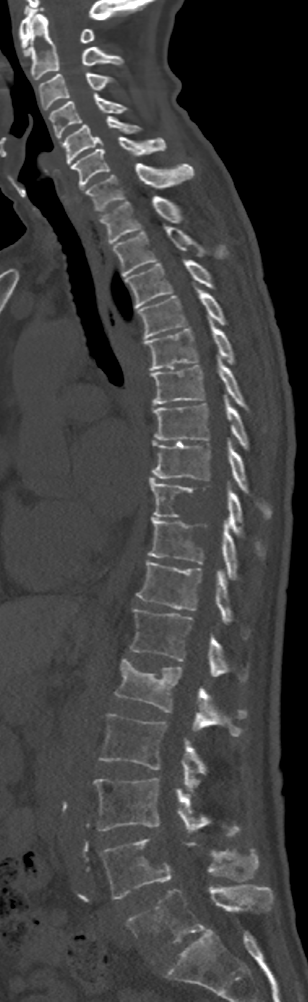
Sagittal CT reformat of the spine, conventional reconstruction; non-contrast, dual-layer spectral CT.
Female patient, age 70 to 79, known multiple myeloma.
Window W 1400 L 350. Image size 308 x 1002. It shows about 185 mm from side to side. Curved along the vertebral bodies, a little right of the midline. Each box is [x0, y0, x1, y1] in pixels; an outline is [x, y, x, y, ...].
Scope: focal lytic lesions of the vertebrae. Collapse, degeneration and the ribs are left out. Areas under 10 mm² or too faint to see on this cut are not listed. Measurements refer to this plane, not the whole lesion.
Levels shown: C1 to L5.
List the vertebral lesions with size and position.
| Finding | Size | Location |
|---|---|---|
| osteolytic lesion | 14 x 10 mm | [34, 36, 50, 58] |
| osteolytic lesion | 8 x 5 mm | [55, 117, 67, 125] |
| osteolytic lesion | 4 x 3 mm | [126, 261, 130, 267] |
| osteolytic lesion | 5 x 3 mm | [172, 231, 177, 237] |
| osteolytic lesion | 6 x 4 mm | [181, 336, 187, 345] |
| osteolytic lesion | 8 x 3 mm | [164, 458, 169, 470] |
| osteolytic lesion | 33 x 14 mm | in 2 parts (size of the first), outline [197, 487, 201, 487, 203, 491, 209, 487, 216, 487, 223, 490, 223, 493, 220, 500, 194, 506, 192, 511, 188, 514, 176, 513, 172, 507, 175, 496, 181, 493, 186, 493, 191, 496] and [164, 493, 169, 502] |
| osteolytic lesion | 10 x 4 mm | [161, 527, 168, 543] |
| osteolytic lesion | 12 x 8 mm | [192, 527, 205, 546] |
| osteolytic lesion | 6 x 5 mm | [148, 756, 156, 765] |
| osteolytic lesion | 8 x 6 mm | [102, 783, 112, 793] |
| osteolytic lesion | 10 x 7 mm | [112, 798, 124, 813] |
| osteolytic lesion | 17 x 12 mm | outline [149, 842, 154, 843, 155, 849, 163, 860, 163, 866, 160, 868, 153, 868, 144, 856, 138, 854, 139, 851, 144, 850] |
| osteolytic lesion | 22 x 12 mm | [138, 925, 173, 947] |
| osteolytic lesion | 18 x 10 mm | [166, 895, 190, 920] |